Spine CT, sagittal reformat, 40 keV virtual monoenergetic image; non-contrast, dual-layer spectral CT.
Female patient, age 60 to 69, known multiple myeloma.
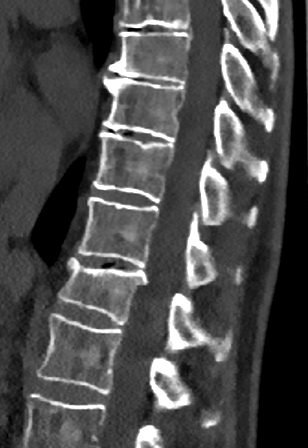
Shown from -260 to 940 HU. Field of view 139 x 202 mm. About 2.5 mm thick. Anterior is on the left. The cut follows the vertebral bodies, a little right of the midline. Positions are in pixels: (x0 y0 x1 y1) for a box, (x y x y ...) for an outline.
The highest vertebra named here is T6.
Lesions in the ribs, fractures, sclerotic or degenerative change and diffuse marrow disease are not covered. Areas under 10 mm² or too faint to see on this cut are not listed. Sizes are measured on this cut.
Vertebrae in view: T6 to L2.
Findings:
Focal lytic lesion, 13 x 5 mm, at (113 147 125 175). 10 x 5 mm focal lytic lesion, seen as 2 separate areas, of which the first was measured, (49 414 61 433) and (32 408 39 424).
In all, two focal lytic lesions on this image. Largest: 13 x 5 mm.